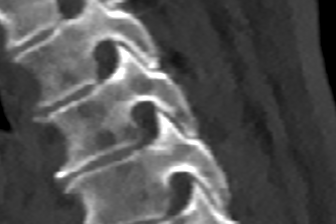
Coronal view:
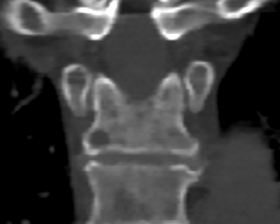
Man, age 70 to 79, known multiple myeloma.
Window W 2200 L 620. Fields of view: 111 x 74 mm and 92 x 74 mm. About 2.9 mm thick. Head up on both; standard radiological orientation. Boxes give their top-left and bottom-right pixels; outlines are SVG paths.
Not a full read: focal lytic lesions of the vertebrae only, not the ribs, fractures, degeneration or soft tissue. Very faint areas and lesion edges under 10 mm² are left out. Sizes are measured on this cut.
Two enlarged CT reformats of a vertebra, sagittal then coronal, 40 keV virtual monoenergetic image; low-dose, no contrast.
Thoracic spine.
The pictures are centered on T5. Also in view: T3, T4, T6 and T7.
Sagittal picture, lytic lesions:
[{"label": "osteolytic lesion", "size": "7 x 6 mm", "location": "x1=95 y1=130 x2=115 y2=149"}]
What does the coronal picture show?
[{"label": "osteolytic lesion", "size": "7 x 6 mm", "location": "x1=89 y1=129 x2=108 y2=146"},
{"label": "osteolytic lesion", "size": "10 x 8 mm", "location": "x1=111 y1=189 x2=135 y2=219"}]
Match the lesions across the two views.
Sagittal x1=95 y1=130 x2=115 y2=149 matches coronal x1=89 y1=129 x2=108 y2=146; AP 7 mm, transverse 6 mm, craniocaudal 6 mm.